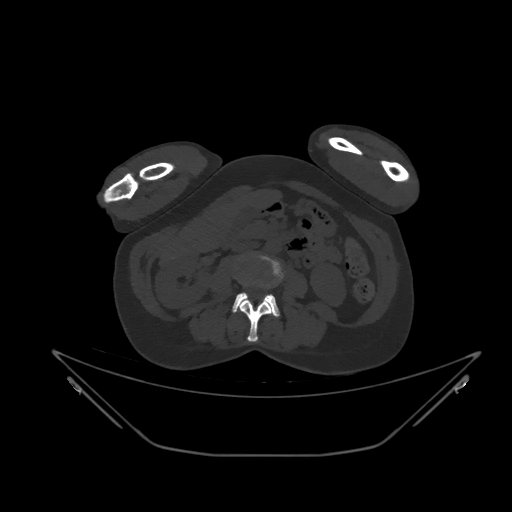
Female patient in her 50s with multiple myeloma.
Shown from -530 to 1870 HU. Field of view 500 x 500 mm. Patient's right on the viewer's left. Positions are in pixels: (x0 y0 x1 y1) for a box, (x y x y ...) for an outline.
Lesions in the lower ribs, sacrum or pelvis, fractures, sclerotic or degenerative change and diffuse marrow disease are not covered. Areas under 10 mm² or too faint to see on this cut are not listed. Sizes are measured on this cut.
Transverse CT image of the body, 40 keV virtual monoenergetic image; low-dose technique without contrast.
The slice lies in the lumbar spine.
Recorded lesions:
No focal lytic lesion is marked on this image.